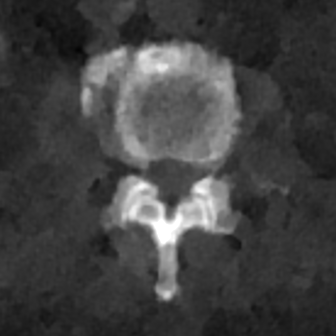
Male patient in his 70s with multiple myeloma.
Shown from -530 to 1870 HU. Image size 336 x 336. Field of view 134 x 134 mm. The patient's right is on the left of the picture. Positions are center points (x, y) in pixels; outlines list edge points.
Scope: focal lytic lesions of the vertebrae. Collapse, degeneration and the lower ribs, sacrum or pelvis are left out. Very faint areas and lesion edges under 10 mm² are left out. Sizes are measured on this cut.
Axial CT of the spine, zoomed in, 40 keV virtual monoenergetic image; unenhanced low-dose dual-energy scan.
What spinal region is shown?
Lumbar spine.
The slice cuts parts of L2 and L3.
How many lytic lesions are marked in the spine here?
No lytic lesion is recorded on this cut.